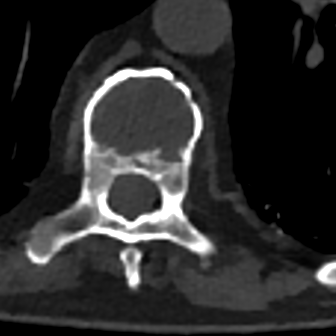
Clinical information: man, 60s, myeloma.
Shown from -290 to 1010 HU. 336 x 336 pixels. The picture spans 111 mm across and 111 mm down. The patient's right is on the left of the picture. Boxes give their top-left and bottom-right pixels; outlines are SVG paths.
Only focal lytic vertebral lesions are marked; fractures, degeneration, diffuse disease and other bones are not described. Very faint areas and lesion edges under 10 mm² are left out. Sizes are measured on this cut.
Transverse CT image centered on the spine, virtual monoenergetic reconstruction at 40 keV; low-dose, no contrast.
Region: thoracic spine.
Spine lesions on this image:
[{"label": "focal lytic lesion", "size": "34 mm", "location": "outline M130 77H160L184 95L193 116V134L176 148L180 161L160 158L159 147L124 156L94 137V107Z"}]